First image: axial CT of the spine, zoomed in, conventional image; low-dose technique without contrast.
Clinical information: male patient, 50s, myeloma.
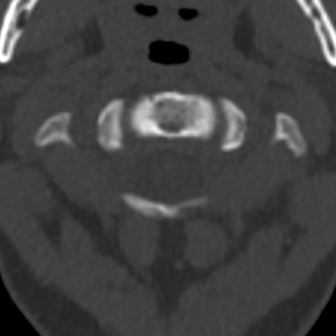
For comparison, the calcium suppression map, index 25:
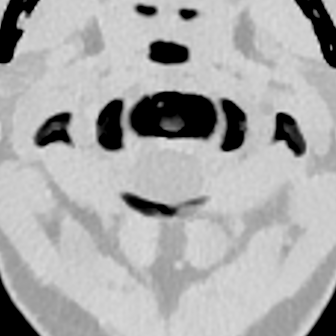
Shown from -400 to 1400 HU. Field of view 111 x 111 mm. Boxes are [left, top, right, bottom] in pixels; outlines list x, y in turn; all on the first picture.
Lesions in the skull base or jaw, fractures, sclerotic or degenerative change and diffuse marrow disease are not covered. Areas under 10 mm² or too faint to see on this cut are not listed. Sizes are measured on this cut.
The slice cuts parts of C1 and C2.
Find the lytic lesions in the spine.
No lytic lesion was outlined on this cut.